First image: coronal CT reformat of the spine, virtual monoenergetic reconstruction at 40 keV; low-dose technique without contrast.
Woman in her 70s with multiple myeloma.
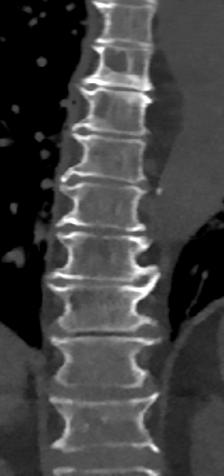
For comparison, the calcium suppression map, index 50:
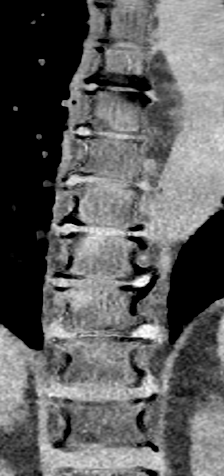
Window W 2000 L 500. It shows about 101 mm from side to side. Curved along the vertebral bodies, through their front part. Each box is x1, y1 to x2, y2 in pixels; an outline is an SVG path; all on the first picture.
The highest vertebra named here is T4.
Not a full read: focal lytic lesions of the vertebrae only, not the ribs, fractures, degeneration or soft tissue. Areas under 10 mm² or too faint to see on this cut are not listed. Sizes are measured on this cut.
Levels shown: T4 to L1.
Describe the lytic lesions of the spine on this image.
Focal osteolytic lesion, 11 x 9 mm, at x1=105 y1=51 x2=125 y2=71. 10 x 4 mm focal osteolytic lesion, at x1=96 y1=95 x2=109 y2=115. Focal osteolytic lesion, 6 x 3 mm, at x1=94 y1=151 x2=107 y2=157. 16 x 9 mm focal osteolytic lesion, at x1=75 y1=245 x2=110 y2=264. 11 x 8 mm focal osteolytic lesion, at x1=70 y1=291 x2=92 y2=309.
Total: five focal osteolytic lesions. Largest: 16 x 9 mm.